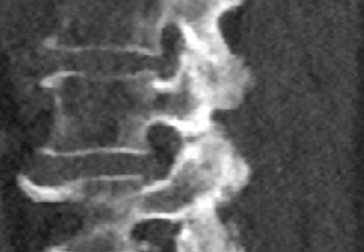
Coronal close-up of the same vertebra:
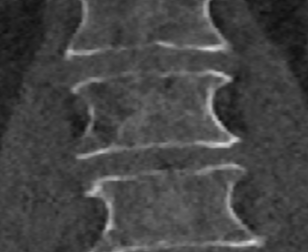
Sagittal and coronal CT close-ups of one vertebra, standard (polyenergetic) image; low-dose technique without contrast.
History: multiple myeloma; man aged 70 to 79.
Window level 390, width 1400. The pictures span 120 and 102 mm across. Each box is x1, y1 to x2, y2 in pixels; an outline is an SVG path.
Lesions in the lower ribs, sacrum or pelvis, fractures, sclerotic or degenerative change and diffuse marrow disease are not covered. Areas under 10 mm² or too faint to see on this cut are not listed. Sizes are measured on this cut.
The pictures show the lumbar spine.
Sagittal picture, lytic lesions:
- Focal lytic lesion, 18 x 8 mm, outline M127 97L134 101L131 108L119 109L114 114L117 123L116 139L103 145L100 144V118L110 106L124 102Z.
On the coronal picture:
Focal lytic lesion, 12 x 8 mm, seen as 3 separate areas, of which the first was measured, x1=94 y1=106 x2=117 y2=143, x1=89 y1=83 x2=111 y2=98 and x1=115 y1=107 x2=128 y2=119.